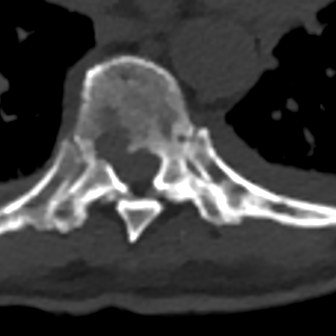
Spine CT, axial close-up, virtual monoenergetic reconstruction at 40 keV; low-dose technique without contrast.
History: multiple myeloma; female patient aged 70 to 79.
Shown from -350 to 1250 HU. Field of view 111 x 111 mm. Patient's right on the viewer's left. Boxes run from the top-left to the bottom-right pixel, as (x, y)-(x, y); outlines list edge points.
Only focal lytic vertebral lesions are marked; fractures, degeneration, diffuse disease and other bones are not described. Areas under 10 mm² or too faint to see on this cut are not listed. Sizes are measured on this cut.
Region: thoracic spine.
Levels in the slice: T9 and T10.
T10 lies at (47, 56)-(236, 230).
Findings:
18 by 11 mm lytic lesion, outline (107, 106) (117, 108) (118, 123) (128, 130) (126, 136) (129, 143) (119, 150) (114, 150) (108, 158) (100, 159) (95, 149) (95, 140) (104, 130) (104, 108). Lytic lesion, 5 by 3 mm, at (163, 120)-(171, 135).
In all, two lytic lesions on this image. The largest measures 18 by 11 mm.